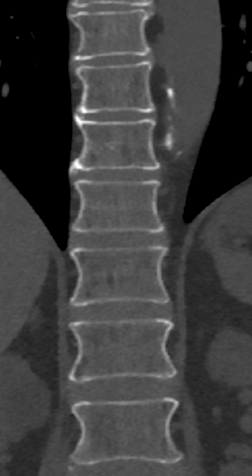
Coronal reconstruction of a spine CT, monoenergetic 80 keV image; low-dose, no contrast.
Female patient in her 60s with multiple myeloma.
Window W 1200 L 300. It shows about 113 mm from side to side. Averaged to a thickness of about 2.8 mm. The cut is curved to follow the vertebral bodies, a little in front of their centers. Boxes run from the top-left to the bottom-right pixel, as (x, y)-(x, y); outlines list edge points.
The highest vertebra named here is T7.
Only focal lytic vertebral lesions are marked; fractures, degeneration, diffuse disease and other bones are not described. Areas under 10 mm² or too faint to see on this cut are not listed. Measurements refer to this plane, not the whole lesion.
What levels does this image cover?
Levels shown: T7 to L2.
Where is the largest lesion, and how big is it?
Focal lytic lesion, 5 x 3 mm, at (122, 145)-(129, 155).